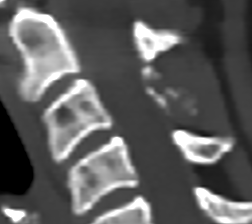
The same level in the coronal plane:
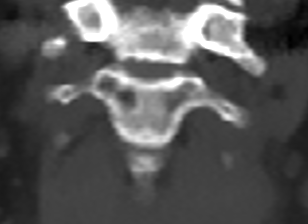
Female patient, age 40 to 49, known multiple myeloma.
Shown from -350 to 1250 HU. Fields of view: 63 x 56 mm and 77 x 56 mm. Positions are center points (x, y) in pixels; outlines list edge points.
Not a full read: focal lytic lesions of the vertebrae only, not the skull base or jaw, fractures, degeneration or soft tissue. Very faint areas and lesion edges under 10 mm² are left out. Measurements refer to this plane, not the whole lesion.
Spine CT, one level in sagittal and coronal reformats, virtual monoenergetic reconstruction at 40 keV; unenhanced low-dose dual-energy scan.
Region: cervical spine.
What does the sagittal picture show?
5 x 4 mm focal lytic lesion, at center (30, 37).
5 x 4 mm focal lytic lesion, at center (65, 115).
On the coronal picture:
6 x 4 mm focal lytic lesion, at center (125, 99).
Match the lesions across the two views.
The lesion at center (65, 115) (sagittal) is the one at center (125, 99) (coronal): 5 mm front to back, 5 mm side to side, 5 mm tall.